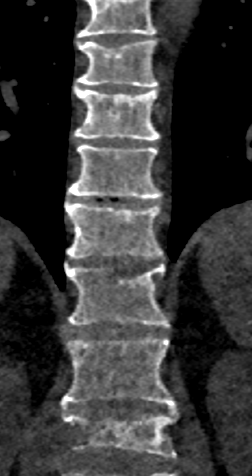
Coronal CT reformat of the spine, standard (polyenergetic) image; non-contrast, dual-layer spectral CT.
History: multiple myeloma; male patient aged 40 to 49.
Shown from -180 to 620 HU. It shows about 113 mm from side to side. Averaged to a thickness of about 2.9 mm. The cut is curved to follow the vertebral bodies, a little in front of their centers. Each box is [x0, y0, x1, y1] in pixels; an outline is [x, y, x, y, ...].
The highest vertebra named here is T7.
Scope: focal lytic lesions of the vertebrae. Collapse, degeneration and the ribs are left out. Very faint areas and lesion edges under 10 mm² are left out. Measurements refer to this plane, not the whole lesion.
Levels shown: T7 to L2.
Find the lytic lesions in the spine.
[{"label": "osteolytic lesion", "size": "0.8 x 0.5 cm", "location": "[135, 14, 145, 29]"},
{"label": "osteolytic lesion", "size": "0.4 x 0.3 cm", "location": "[153, 274, 159, 281]"},
{"label": "osteolytic lesion", "size": "1.2 x 0.8 cm", "location": "[75, 422, 94, 444]"},
{"label": "osteolytic lesion", "size": "0.4 x 0.3 cm", "location": "[144, 429, 152, 437]"},
{"label": "osteolytic lesion", "size": "0.6 x 0.4 cm", "location": "[159, 442, 169, 452]"}]